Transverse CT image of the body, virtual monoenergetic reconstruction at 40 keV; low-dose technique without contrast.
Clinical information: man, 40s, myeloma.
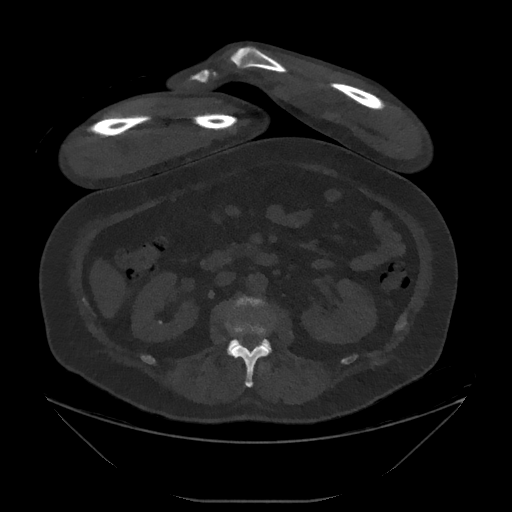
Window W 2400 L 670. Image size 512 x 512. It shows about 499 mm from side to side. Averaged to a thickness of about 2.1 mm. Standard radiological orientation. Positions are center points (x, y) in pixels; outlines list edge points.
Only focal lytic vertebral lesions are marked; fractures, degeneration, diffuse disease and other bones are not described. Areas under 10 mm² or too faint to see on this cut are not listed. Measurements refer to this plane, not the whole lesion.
The slice lies in the lumbar spine.
The slice cuts parts of L2 and L3.
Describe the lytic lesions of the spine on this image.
No focal lytic lesion is marked on this image.